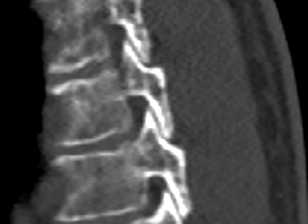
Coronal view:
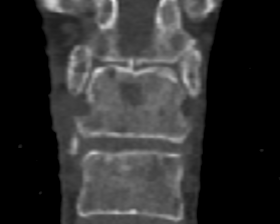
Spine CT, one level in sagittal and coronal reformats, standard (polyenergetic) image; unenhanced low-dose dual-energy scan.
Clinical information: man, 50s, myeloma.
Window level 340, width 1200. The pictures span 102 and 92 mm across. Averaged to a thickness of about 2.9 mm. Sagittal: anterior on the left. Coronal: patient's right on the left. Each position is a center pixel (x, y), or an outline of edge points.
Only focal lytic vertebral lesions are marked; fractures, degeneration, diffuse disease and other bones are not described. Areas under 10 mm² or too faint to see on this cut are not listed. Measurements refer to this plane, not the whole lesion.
The pictures show the thoracic spine.
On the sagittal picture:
| Finding | Size | Location |
|---|---|---|
| focal lytic lesion | 5 mm | center (91, 45) |
| focal lytic lesion | 9 mm | seen as 2 separate areas, of which the first was measured, center (107, 124) and center (84, 135) |
| focal lytic lesion | 11 mm | outline (97, 188) (100, 188) (106, 195) (100, 202) (106, 207) (101, 212) (88, 211) (80, 214) (78, 201) (91, 199) |
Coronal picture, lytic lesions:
| Label | Size on this cut | Position |
|---|---|---|
| focal lytic lesion | 10 mm | outline (83, 102) (90, 105) (91, 116) (99, 117) (102, 125) (97, 129) (89, 129) (86, 125) (90, 120) (89, 117) (79, 114) (79, 108) |
| focal lytic lesion | 10 mm | outline (121, 82) (138, 84) (141, 88) (140, 104) (132, 105) (124, 101) (120, 94) (119, 84) |
| focal lytic lesion | 7 mm | center (155, 170) |